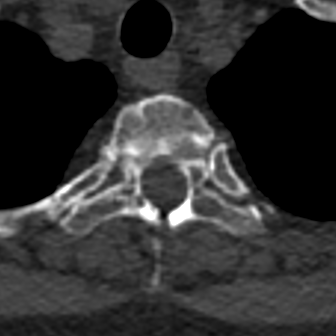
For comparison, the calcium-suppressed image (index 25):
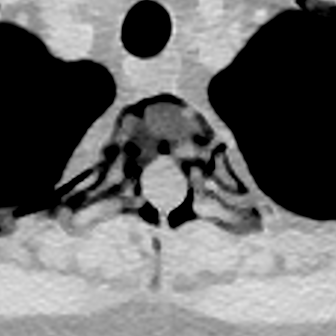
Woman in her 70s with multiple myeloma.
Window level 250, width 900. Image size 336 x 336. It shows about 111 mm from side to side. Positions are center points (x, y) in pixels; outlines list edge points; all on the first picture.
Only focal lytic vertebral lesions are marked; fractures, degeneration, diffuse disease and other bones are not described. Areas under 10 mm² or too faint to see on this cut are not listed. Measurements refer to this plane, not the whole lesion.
First image: axial CT of the spine, zoomed in, conventional image; low-dose technique without contrast.
Region: thoracic spine.
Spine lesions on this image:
Focal osteolytic lesion, 9 x 6 mm, at center (206, 207).
Total: one focal osteolytic lesion.